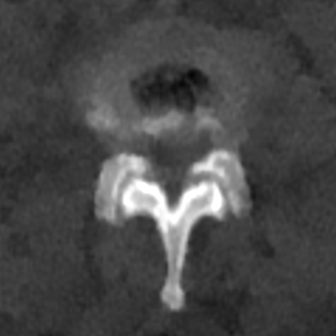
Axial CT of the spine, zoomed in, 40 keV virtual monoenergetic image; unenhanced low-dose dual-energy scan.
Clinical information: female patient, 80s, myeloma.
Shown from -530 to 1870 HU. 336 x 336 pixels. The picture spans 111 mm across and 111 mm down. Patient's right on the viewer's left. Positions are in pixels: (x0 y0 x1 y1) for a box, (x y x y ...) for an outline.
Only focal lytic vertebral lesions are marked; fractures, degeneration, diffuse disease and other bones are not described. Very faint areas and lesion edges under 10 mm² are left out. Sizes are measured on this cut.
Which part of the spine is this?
The slice lies in the lumbar spine.
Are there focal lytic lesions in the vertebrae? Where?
No focal lytic lesion is marked on this image.